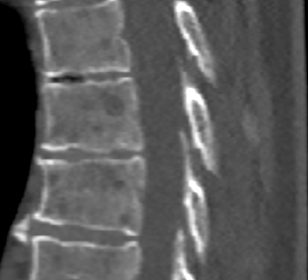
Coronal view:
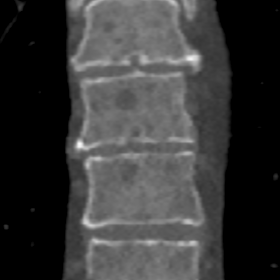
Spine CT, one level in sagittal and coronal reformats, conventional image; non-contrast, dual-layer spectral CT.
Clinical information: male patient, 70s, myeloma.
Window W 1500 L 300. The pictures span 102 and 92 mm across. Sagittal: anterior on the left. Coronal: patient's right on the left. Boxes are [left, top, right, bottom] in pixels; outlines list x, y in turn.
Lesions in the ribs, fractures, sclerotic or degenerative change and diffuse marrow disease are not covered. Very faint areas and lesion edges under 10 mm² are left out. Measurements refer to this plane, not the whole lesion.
The pictures show the thoracic spine.
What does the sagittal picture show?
9 mm osteolytic lesion, at [53, 123, 79, 142]. Osteolytic lesion, 9 mm, at [101, 94, 123, 115]. 5 mm osteolytic lesion, at [56, 198, 67, 212].
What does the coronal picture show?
Osteolytic lesion, 7 mm, at [116, 90, 135, 109].
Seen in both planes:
Sagittal [101, 94, 123, 115] matches coronal [116, 90, 135, 109]; AP 7 mm, transverse 6 mm, craniocaudal 7 mm.